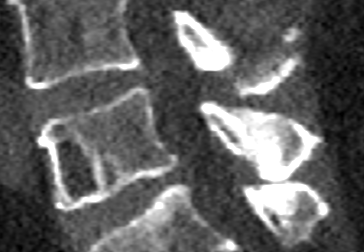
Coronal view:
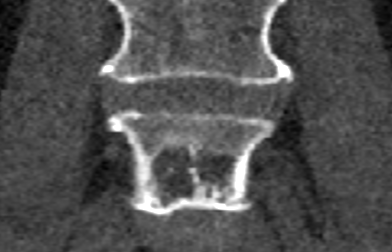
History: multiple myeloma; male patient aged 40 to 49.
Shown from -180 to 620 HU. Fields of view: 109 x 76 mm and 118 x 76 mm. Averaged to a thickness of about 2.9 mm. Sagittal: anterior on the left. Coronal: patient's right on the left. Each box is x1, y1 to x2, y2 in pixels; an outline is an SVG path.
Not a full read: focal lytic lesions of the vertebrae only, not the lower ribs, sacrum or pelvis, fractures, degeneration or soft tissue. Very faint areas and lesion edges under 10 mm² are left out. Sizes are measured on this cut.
Spine CT, one level in sagittal and coronal reformats, conventional reconstruction; low-dose technique without contrast.
The pictures show the lumbar spine.
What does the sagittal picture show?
- Focal osteolytic lesion, 17 by 9 mm, at x1=59 y1=141 x2=95 y2=195.
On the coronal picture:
- Focal osteolytic lesion, 24 by 15 mm, at x1=154 y1=148 x2=233 y2=198.
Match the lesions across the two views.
Sagittal x1=59 y1=141 x2=95 y2=195 matches coronal x1=154 y1=148 x2=233 y2=198; AP 11 mm, transverse 24 mm, craniocaudal 16 mm.